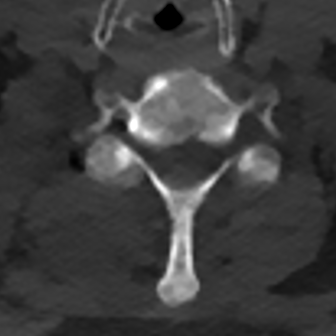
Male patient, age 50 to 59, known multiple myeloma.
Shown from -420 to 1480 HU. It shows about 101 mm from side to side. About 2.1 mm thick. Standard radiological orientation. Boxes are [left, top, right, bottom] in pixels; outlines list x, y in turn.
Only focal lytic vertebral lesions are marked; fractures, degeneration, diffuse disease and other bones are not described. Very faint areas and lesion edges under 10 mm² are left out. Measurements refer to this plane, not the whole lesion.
Axial CT of the spine, zoomed in, monoenergetic 40 keV image; non-contrast, dual-layer spectral CT.
The slice lies in the cervical spine.
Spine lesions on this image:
No lytic lesion was outlined on this cut.